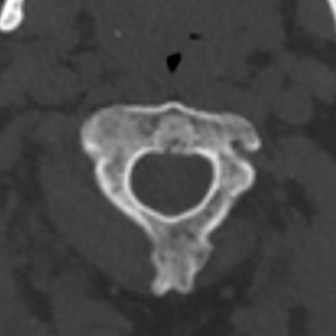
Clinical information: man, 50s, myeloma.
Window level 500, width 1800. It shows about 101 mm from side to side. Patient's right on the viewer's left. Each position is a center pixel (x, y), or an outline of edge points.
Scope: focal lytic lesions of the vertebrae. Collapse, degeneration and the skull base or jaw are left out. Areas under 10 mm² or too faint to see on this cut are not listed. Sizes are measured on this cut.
Axial CT slice, enlarged on the vertebra, conventional image; low-dose technique without contrast.
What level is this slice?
Level: C2.
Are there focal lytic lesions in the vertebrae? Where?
No focal lytic lesion is marked on this image.